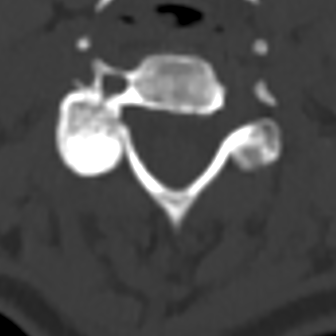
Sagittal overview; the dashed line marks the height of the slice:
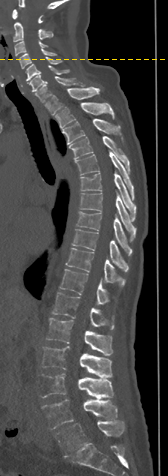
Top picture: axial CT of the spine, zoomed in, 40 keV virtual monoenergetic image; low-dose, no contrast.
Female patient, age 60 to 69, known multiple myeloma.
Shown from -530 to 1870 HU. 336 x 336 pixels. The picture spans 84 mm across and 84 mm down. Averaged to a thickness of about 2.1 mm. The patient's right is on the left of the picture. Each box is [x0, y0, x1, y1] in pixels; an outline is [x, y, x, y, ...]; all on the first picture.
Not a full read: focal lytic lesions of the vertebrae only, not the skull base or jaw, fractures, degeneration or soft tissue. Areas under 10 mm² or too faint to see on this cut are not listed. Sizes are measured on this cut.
The slice cuts parts of C4 and C5.
Recorded lesions:
No focal lytic lesion is marked on this image.